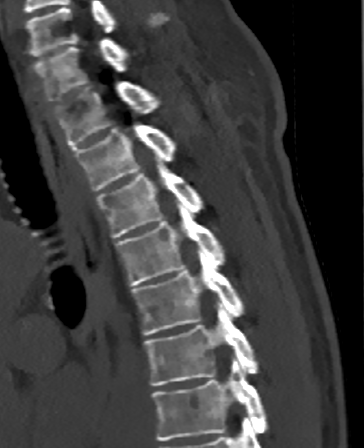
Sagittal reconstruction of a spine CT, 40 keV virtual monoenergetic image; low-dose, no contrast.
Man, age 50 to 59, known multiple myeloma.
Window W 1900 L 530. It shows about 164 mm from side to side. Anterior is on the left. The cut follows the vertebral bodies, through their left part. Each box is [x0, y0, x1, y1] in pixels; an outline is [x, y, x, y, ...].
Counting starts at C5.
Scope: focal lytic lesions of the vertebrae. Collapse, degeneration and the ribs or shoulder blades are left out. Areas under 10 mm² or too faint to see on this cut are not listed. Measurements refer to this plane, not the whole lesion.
The image shows C5 to T8.
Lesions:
- 10 mm lytic lesion, at [51, 21, 72, 37].
- 7 mm lytic lesion, at [77, 53, 82, 68].
- 10 mm lytic lesion, in 2 parts (size of the first), [73, 103, 87, 120] and [67, 104, 75, 112].
- 11 mm lytic lesion, at [103, 194, 125, 208].
- 5 mm lytic lesion, at [159, 229, 167, 239].
- 10 mm lytic lesion, at [146, 305, 160, 324].
- 6 mm lytic lesion, at [190, 396, 197, 408].